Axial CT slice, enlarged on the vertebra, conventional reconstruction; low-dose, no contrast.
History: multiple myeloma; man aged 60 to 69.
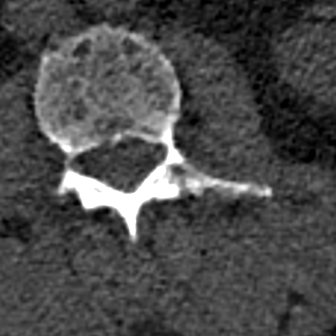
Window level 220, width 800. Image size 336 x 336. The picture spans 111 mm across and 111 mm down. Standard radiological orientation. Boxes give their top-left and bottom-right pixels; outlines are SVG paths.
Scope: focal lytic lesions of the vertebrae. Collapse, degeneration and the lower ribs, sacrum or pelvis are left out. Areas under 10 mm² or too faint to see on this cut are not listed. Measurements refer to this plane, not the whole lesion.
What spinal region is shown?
The slice lies in the lumbar spine.
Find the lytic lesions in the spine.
- 6 mm focal osteolytic lesion, at x1=73 y1=40 x2=87 y2=56.
- 7 mm focal osteolytic lesion, at x1=73 y1=100 x2=87 y2=120.